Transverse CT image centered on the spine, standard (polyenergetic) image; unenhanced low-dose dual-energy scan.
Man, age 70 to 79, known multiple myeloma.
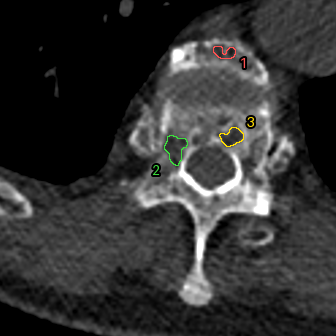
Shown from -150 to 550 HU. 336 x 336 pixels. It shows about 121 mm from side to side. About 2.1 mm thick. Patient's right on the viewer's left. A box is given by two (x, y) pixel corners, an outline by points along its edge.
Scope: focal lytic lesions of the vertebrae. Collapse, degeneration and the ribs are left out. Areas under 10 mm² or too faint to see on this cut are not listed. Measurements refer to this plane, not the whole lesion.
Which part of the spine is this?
Thoracic spine.
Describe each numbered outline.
1. 8 mm lytic lesion, at (214, 47)-(234, 57).
2. 10 mm lytic lesion, at (165, 136)-(186, 164).
3. 8 mm lytic lesion, at (220, 128)-(242, 145).